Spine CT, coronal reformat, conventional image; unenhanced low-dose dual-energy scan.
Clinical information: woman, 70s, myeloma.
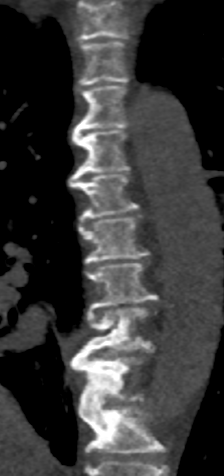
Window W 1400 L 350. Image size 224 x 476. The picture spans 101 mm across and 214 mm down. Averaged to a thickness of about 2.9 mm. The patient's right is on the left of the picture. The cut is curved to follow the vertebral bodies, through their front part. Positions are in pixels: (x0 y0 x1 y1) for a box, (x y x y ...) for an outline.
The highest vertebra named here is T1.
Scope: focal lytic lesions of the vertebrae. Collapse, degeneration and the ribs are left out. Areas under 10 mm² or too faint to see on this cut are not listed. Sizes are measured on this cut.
The image shows T1 to T11.
Recorded lesions:
[{"label": "osteolytic lesion", "size": "0.6 x 0.4 cm", "location": "(99 108 110 118)"},
{"label": "osteolytic lesion", "size": "0.7 x 0.5 cm", "location": "(98 153 111 165)"}]